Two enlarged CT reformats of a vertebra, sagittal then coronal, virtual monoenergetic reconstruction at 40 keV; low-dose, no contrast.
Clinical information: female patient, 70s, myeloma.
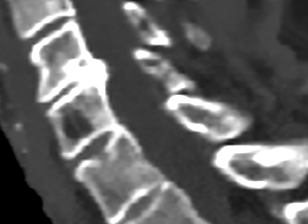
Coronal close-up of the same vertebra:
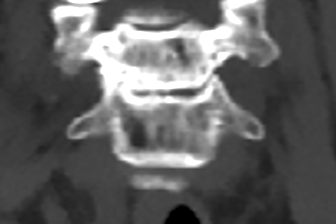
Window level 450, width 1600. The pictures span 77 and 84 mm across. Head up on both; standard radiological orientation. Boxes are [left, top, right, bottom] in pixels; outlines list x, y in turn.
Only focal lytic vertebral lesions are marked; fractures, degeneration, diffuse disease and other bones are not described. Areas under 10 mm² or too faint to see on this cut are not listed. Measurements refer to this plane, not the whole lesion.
The pictures show the cervical and thoracic spine.
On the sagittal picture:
9 by 7 mm lytic lesion, at [61, 107, 91, 140].
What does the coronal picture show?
- 10 by 6 mm lytic lesion, at [123, 115, 152, 148].
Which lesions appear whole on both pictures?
Sagittal [61, 107, 91, 140] matches coronal [123, 115, 152, 148]; AP 8 mm, transverse 7 mm, craniocaudal 8 mm.